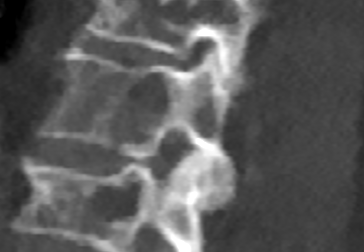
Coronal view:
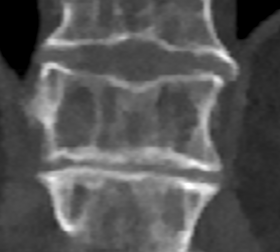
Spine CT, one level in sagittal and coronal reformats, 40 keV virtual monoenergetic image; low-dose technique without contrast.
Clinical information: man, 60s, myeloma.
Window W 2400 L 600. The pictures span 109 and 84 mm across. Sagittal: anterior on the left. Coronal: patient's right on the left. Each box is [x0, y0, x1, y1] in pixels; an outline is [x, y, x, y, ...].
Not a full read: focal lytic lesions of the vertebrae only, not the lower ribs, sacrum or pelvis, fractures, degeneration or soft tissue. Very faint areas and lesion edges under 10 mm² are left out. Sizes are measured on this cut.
Region: thoracic and lumbar spine.
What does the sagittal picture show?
- Partly shown focal lytic lesion, outline [139, 0, 160, 0, 162, 4, 170, 0, 186, 0, 189, 8, 203, 0, 221, 0, 235, 19, 220, 21, 214, 17, 199, 17, 192, 23, 175, 23, 166, 19, 163, 23, 167, 30, 183, 38, 179, 45, 172, 45, 150, 36, 141, 21, 134, 25, 132, 31, 125, 29, 125, 24, 132, 19, 132, 13, 141, 6].
- 26 x 13 mm focal lytic lesion, in 2 parts (size of the first), [109, 72, 166, 145] and outline [116, 72, 127, 73, 127, 78, 119, 87, 112, 83, 108, 85, 110, 92, 117, 93, 105, 97, 105, 104, 111, 107, 111, 112, 92, 114, 81, 129, 71, 127, 70, 123, 82, 113, 83, 103, 96, 93, 93, 88, 96, 80, 107, 78].
- 6 x 3 mm focal lytic lesion, at [37, 206, 46, 225].
- 23 x 14 mm focal lytic lesion, at [80, 182, 140, 237].
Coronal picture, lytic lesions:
- Partly shown focal lytic lesion, in 6 parts, [120, 0, 145, 30], [97, 0, 115, 28], [163, 20, 177, 42], [183, 0, 203, 10], [77, 11, 88, 26] and [154, 0, 170, 11].
- 19 x 12 mm focal lytic lesion, at [54, 87, 95, 148].
- 8 x 4 mm focal lytic lesion, at [103, 87, 115, 114].
- 21 x 10 mm focal lytic lesion, outline [163, 87, 170, 91, 183, 90, 189, 102, 189, 111, 185, 116, 195, 124, 188, 131, 190, 138, 183, 143, 185, 152, 175, 149, 175, 140, 180, 134, 177, 125, 172, 120, 164, 121, 158, 114, 156, 103].
- 9 x 4 mm focal lytic lesion, at [72, 185, 86, 215].
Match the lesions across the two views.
The lesion at [80, 182, 140, 237] (sagittal) is the one at [72, 185, 86, 215] (coronal): 18 mm front to back, 4 mm side to side, 17 mm tall.